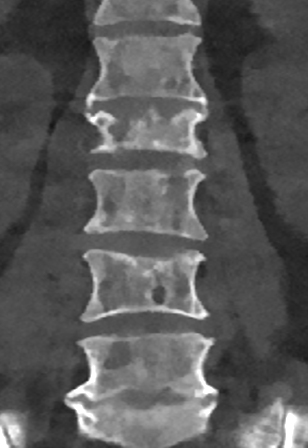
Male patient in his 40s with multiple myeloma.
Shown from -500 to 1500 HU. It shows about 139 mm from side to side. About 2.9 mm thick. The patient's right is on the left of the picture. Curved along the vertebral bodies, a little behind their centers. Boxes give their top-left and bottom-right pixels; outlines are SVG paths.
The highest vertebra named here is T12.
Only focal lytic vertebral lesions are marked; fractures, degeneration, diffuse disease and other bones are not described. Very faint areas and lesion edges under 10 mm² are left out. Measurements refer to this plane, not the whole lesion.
Coronal CT reformat of the spine, 40 keV virtual monoenergetic image; non-contrast, dual-layer spectral CT.
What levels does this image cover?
Levels shown: T12 to L5.
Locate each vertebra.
T12: x1=93 y1=0 x2=200 y2=24; L1: x1=86 y1=35 x2=205 y2=103; L2: x1=86 y1=109 x2=207 y2=156; L3: x1=84 y1=170 x2=207 y2=237; L4: x1=80 y1=251 x2=207 y2=320; L5: x1=67 y1=332 x2=216 y2=400
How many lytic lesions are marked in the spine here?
Nine lytic lesions.
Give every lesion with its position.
- 6 x 4 mm lytic lesion, at x1=167 y1=4 x2=177 y2=13.
- 12 x 9 mm lytic lesion, outline M114 71L118 73L122 72L124 75L132 77L133 79L122 82L118 86V90L114 91L108 83V74Z.
- 6 x 4 mm lytic lesion, in 2 parts (size of the first), x1=165 y1=78 x2=176 y2=88 and x1=178 y1=79 x2=187 y2=92.
- 12 x 9 mm lytic lesion, outline M125 116L129 117V129L122 140H116L114 136L108 132V127L118 122L120 117Z.
- 13 x 6 mm lytic lesion, at x1=104 y1=197 x2=116 y2=225.
- 16 x 10 mm lytic lesion, in 2 parts (size of the first), outline M175 175L187 179V187L183 191L187 202L183 208L180 204L175 203L173 198L166 197L167 189L170 185L167 181L171 176Z and x1=171 y1=209 x2=179 y2=229.
- 9 x 6 mm lytic lesion, at x1=151 y1=285 x2=164 y2=304.
- 16 x 7 mm lytic lesion, outline M174 265H176L179 273L187 279L189 289L183 298L175 296V282L177 276L173 272Z.
- 15 x 11 mm lytic lesion, outline M116 342L128 343L131 350V361L127 364L119 365L116 368H106L104 363L110 356L112 344Z.